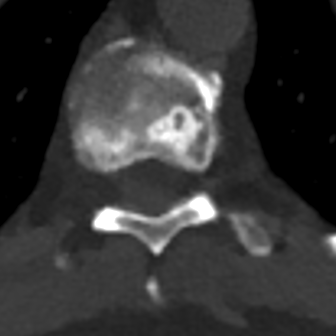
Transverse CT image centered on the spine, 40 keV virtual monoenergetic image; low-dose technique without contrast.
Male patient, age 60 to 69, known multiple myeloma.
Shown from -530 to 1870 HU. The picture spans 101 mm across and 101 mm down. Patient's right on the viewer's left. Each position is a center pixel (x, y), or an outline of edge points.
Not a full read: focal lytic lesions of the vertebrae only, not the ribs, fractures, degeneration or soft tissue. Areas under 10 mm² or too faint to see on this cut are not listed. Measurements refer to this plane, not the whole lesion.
Region: thoracic spine.
Lesions:
No lytic lesion was outlined on this cut.